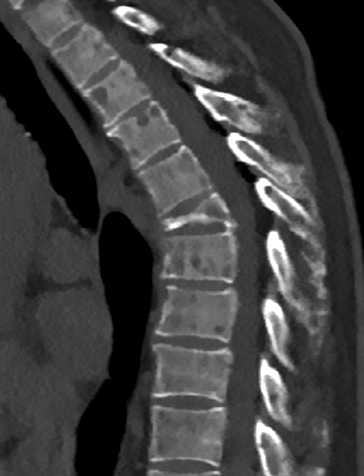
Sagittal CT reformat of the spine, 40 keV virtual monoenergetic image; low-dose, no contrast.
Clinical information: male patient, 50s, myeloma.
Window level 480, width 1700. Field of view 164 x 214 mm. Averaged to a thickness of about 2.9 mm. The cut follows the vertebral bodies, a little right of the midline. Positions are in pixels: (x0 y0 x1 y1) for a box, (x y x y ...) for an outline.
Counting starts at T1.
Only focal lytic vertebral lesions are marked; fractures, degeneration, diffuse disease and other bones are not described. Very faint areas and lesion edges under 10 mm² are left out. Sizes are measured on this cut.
The image shows T1 to T11.
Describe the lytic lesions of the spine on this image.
Osteolytic lesion, 9 x 7 mm, at (92 86 106 104). 4 x 3 mm osteolytic lesion, at (129 149 137 155). Osteolytic lesion, 6 x 5 mm, at (137 113 147 125). 4 x 3 mm osteolytic lesion, at (151 108 158 115). Osteolytic lesion, 8 x 5 mm, at (207 206 223 217). Osteolytic lesion, 4 x 3 mm, at (176 261 182 268). 10 x 4 mm osteolytic lesion, at (191 246 199 267). Osteolytic lesion, 5 x 3 mm, at (161 287 167 298).
In all, eight osteolytic lesions on this image.